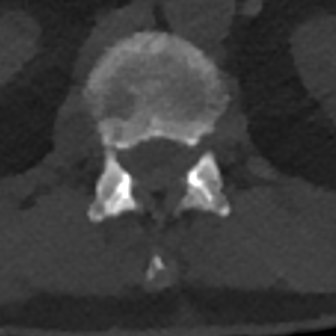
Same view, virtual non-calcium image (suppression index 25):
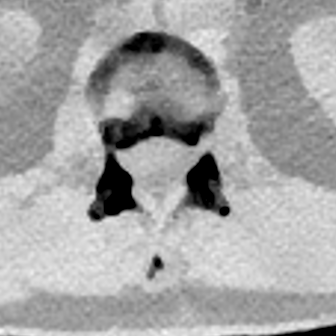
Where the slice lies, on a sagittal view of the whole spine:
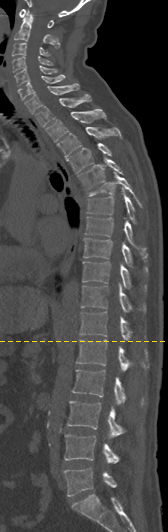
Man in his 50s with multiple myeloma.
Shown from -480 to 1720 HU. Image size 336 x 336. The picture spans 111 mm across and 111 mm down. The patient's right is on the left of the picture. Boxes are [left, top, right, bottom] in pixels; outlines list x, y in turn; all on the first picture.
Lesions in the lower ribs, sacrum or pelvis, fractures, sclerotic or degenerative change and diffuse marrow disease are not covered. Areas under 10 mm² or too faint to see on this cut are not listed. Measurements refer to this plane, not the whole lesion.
First image: spine CT, axial close-up, monoenergetic 40 keV image; low-dose, no contrast.
The slice cuts parts of T12 and L1.
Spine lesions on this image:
No lytic lesion was outlined on this cut.